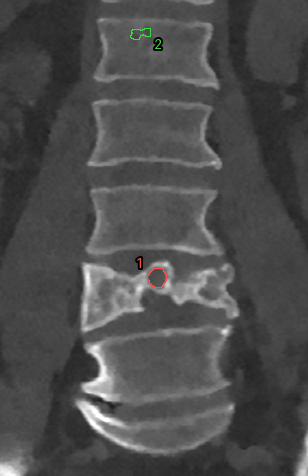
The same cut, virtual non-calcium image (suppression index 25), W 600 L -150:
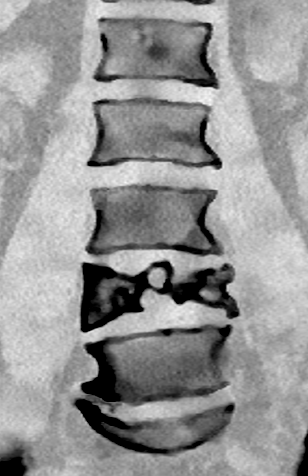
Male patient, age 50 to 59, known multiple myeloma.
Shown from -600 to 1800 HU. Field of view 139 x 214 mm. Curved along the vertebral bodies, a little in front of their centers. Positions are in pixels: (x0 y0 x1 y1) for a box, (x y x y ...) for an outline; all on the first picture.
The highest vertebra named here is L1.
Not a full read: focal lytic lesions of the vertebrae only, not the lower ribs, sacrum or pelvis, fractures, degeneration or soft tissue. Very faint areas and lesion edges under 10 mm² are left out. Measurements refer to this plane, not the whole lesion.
First image: spine CT, coronal reformat, 40 keV virtual monoenergetic image; unenhanced low-dose dual-energy scan.
Vertebrae in view: L1 to L5.
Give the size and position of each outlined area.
1. Focal osteolytic lesion, 8 x 8 mm, at (148 269 165 286).
2. Focal osteolytic lesion, 9 x 4 mm, at (131 29 149 38).